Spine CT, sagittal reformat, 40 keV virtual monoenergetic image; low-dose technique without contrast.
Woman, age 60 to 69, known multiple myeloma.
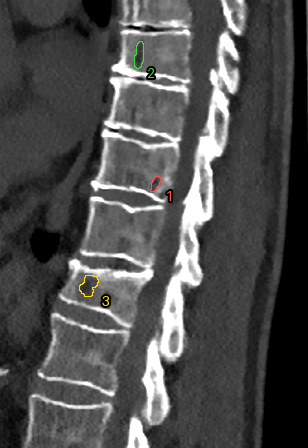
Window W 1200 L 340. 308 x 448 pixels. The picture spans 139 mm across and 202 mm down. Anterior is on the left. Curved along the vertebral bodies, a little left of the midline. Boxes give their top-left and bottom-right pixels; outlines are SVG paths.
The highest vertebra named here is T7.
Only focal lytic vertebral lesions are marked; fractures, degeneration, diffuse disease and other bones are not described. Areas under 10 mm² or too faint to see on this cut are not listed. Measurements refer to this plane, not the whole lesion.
Vertebrae in view: T7 to L2.
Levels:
T7: x1=122 y1=0 x2=246 y2=33
T8: x1=113 y1=31 x2=239 y2=93
T9: x1=106 y1=72 x2=228 y2=154
T10: x1=93 y1=130 x2=213 y2=224
T11: x1=80 y1=196 x2=202 y2=285
T12: x1=60 y1=259 x2=184 y2=360
L1: x1=38 y1=313 x2=169 y2=424
L2: x1=23 y1=395 x2=149 y2=447
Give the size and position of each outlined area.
1. 7 x 3 mm osteolytic lesion, at x1=151 y1=177 x2=160 y2=190.
2. Osteolytic lesion, 12 x 3 mm, at x1=135 y1=42 x2=142 y2=67.
3. 10 x 6 mm osteolytic lesion, at x1=80 y1=276 x2=97 y2=295.